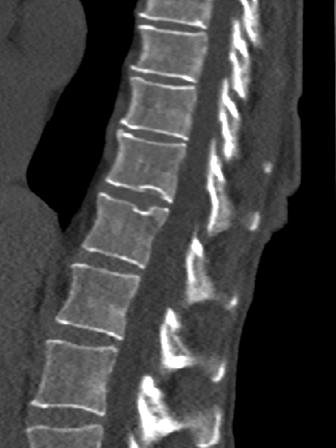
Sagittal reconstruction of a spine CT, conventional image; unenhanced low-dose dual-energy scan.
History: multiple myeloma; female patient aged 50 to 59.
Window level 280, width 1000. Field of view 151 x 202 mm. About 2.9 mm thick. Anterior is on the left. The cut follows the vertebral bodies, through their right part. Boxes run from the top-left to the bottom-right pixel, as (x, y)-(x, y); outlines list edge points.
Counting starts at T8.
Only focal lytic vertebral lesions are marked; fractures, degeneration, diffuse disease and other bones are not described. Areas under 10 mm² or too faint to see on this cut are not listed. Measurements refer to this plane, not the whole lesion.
Vertebrae in view: T8 to L3.
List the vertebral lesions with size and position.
| Finding | Size | Location |
|---|---|---|
| focal lytic lesion | 0.9 x 0.5 cm | (142, 89)-(152, 108) |